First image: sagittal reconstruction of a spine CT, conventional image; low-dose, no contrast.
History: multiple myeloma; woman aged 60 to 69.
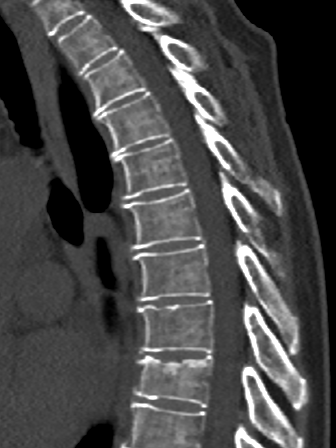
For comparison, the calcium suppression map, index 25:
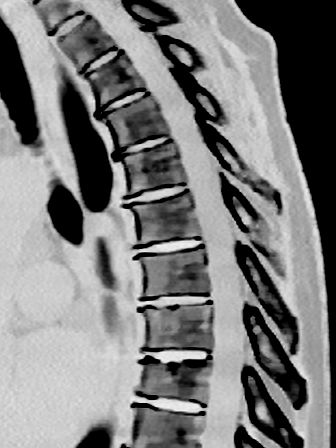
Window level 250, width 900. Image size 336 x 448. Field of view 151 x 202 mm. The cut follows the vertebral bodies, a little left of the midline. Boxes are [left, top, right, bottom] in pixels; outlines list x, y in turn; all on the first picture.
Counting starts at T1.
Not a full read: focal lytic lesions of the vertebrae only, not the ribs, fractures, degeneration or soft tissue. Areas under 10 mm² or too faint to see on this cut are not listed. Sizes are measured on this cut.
Levels shown: T1 to T10.
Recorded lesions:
0.7 x 0.4 cm focal osteolytic lesion, at [100, 89, 108, 103]. Focal osteolytic lesion, 0.6 x 0.3 cm, at [120, 124, 127, 135]. Focal osteolytic lesion, 0.5 x 0.4 cm, at [193, 417, 201, 426].
In all, three focal osteolytic lesions on this image. The largest measures 0.7 x 0.4 cm.